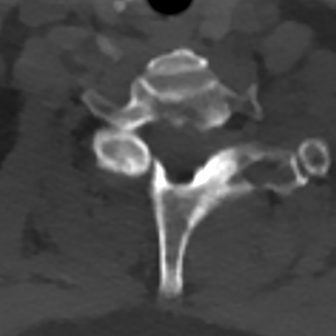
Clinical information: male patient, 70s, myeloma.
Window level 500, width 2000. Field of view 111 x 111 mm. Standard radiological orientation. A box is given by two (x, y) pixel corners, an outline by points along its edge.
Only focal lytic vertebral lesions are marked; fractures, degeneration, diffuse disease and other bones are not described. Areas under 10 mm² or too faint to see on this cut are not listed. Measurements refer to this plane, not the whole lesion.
Spine CT, axial close-up, virtual monoenergetic reconstruction at 40 keV; non-contrast, dual-layer spectral CT.
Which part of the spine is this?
Region: cervical and thoracic spine.
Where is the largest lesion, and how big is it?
11 mm lytic lesion, at (164, 104)-(196, 117).